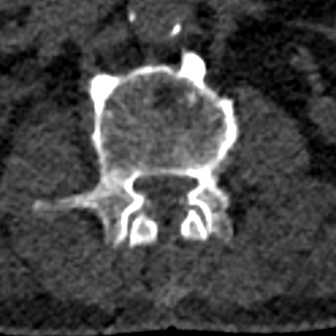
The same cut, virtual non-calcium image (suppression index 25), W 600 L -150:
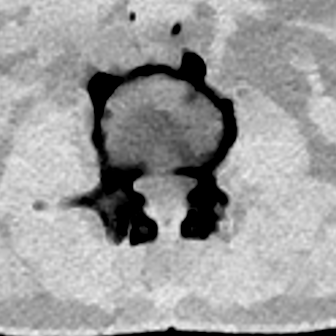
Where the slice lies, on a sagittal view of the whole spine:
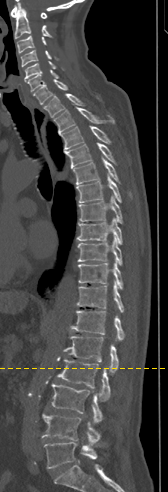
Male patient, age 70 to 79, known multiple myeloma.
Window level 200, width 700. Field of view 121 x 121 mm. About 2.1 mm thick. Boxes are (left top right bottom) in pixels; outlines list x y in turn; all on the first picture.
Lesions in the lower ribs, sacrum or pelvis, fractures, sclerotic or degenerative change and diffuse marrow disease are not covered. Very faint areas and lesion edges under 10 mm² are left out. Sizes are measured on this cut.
Top picture: axial CT slice, enlarged on the vertebra, conventional reconstruction; non-contrast, dual-layer spectral CT.
The slice cuts parts of L1 and L2.
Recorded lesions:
[{"label": "osteolytic lesion", "size": "14 by 10 mm", "location": "(154 83 186 111)"}]